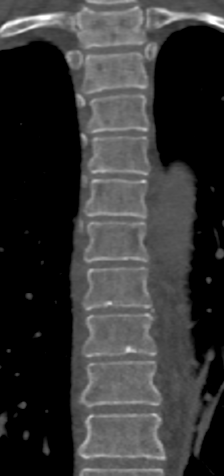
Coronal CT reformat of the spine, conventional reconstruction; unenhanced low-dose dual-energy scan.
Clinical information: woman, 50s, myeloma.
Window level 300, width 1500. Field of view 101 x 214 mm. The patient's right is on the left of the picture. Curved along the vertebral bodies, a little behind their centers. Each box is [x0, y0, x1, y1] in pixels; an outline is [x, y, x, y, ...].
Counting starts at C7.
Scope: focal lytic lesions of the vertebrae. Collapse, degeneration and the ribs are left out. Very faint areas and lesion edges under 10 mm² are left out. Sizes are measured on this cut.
The image shows C7 to T11.
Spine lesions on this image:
Focal lytic lesion, 6 x 3 mm, at [96, 184, 103, 196]. Focal lytic lesion, 10 x 4 mm, at [130, 229, 138, 251].
Total: two focal lytic lesions. Largest: 10 x 4 mm.